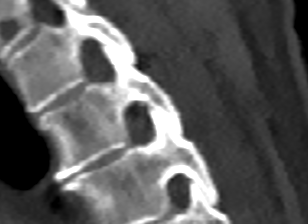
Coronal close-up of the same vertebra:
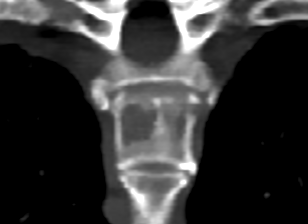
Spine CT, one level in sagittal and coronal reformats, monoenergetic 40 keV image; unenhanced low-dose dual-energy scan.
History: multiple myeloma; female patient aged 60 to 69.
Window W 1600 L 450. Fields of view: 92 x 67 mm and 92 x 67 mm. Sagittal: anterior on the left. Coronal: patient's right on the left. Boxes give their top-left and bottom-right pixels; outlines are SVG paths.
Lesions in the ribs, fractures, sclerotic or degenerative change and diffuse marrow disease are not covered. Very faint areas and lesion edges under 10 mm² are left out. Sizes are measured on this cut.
Thoracic spine.
The pictures are centered on T3. Neighbors in view: T1, T2, T4 and T5.
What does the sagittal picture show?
Focal osteolytic lesion, partly visible, at x1=0 y1=19 x2=19 y2=40.
Focal osteolytic lesion, 10 mm, outline M64 113L71 118L82 120L85 125L82 132L89 135L83 141L73 138L63 122Z.
Focal osteolytic lesion, 7 mm, at x1=112 y1=178 x2=130 y2=193.
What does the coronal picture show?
- Focal osteolytic lesion, 12 mm, at x1=121 y1=104 x2=156 y2=143.
- Focal osteolytic lesion, 7 mm, at x1=173 y1=115 x2=185 y2=139.
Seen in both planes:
The lesion at x1=63 y1=113 x2=89 y2=141 (sagittal) is the one at x1=173 y1=115 x2=185 y2=139 (coronal): 8 mm front to back, 4 mm side to side, 8 mm tall.